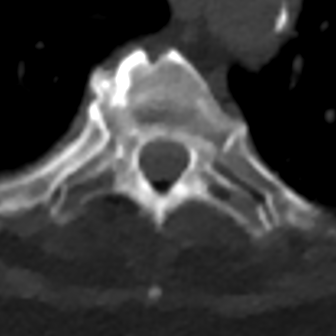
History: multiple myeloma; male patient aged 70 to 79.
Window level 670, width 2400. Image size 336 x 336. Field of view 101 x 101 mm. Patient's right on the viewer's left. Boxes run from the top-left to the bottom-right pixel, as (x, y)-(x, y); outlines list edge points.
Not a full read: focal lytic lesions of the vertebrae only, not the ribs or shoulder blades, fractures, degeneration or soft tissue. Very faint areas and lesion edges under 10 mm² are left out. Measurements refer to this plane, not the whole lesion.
Spine CT, axial close-up, monoenergetic 40 keV image; non-contrast, dual-layer spectral CT.
Region: thoracic spine.
Levels in the slice: T3 and T4.
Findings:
No focal lytic lesion is marked on this image.